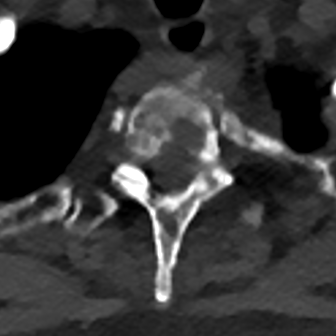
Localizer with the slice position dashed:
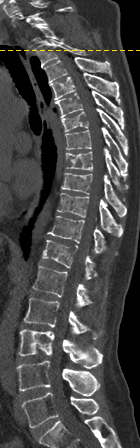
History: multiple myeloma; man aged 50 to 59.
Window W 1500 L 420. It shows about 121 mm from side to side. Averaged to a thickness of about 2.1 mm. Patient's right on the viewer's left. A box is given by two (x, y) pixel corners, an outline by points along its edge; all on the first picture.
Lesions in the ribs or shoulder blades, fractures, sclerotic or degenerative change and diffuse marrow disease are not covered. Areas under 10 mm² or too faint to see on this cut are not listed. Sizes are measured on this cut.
Top picture: transverse CT image centered on the spine, 40 keV virtual monoenergetic image; low-dose technique without contrast.
The slice cuts parts of T1, T2 and T3.
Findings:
Focal lytic lesion, 42 x 23 mm, seen as 3 separate areas, of which the first was measured, outline (146, 52) (178, 55) (198, 63) (209, 60) (217, 73) (217, 82) (211, 88) (205, 87) (202, 92) (188, 95) (186, 90) (201, 81) (200, 70) (189, 73) (174, 84) (159, 81) (136, 101) (127, 131) (121, 132) (123, 108) (118, 105) (112, 86), (161, 117)-(203, 154) and (202, 96)-(214, 105).
In all, one focal lytic lesion on this image.